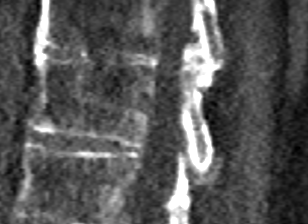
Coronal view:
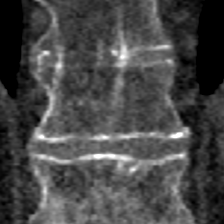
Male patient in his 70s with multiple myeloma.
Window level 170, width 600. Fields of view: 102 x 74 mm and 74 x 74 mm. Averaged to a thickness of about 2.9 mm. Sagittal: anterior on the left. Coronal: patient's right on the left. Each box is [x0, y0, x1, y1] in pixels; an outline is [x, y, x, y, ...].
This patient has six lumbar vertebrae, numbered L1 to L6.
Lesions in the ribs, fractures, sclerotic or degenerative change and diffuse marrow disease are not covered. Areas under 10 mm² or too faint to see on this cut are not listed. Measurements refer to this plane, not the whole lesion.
Two enlarged CT reformats of a vertebra, sagittal then coronal, conventional reconstruction; non-contrast, dual-layer spectral CT.
Region: thoracic spine.
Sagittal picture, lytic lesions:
Partly shown focal lytic lesion, outline [52, 0, 122, 0, 127, 14, 116, 12, 110, 15, 110, 21, 119, 34, 118, 42, 115, 45, 92, 46, 74, 26, 69, 27, 67, 40, 56, 37, 53, 34, 55, 24, 52, 18, 55, 13]; mean about 0 HU.
19 by 10 mm focal lytic lesion, in 2 parts (size of the first), outline [52, 65, 64, 66, 74, 71, 74, 78, 66, 82, 68, 94, 74, 99, 74, 103, 57, 116, 57, 122, 43, 112, 49, 100, 46, 77] and outline [89, 54, 108, 54, 109, 56, 103, 59, 100, 65, 103, 71, 106, 74, 117, 75, 120, 71, 124, 74, 122, 89, 119, 93, 121, 98, 111, 99, 99, 91, 92, 92, 87, 88, 86, 85, 93, 79, 92, 70, 95, 66, 87, 57]; mean about 10 HU.
13 by 9 mm focal lytic lesion, outline [48, 157, 63, 160, 61, 164, 51, 166, 64, 171, 65, 174, 60, 178, 61, 182, 58, 184, 33, 183, 31, 179, 34, 176, 45, 173]; mean about 0 HU.
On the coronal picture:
- Partly shown focal lytic lesion, outline [45, 0, 106, 0, 113, 7, 111, 14, 114, 18, 109, 42, 98, 39, 91, 48, 80, 46, 67, 49, 64, 35, 58, 26, 58, 13]; mean about 0 HU.
- Partly shown focal lytic lesion, outline [121, 0, 137, 0, 142, 14, 146, 17, 147, 22, 142, 23, 136, 33, 124, 27, 124, 5]; mean about 20 HU.
- 20 by 14 mm focal lytic lesion, outline [66, 56, 94, 56, 96, 61, 91, 68, 95, 72, 107, 67, 115, 67, 117, 73, 108, 93, 97, 99, 90, 91, 65, 98, 60, 84, 64, 73, 80, 68, 78, 64, 66, 66, 64, 63]; mean about 10 HU.